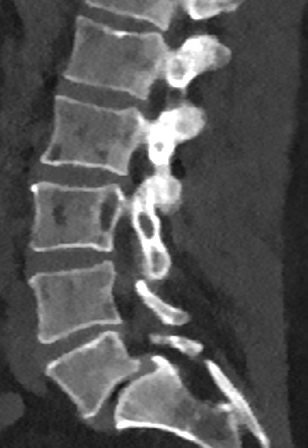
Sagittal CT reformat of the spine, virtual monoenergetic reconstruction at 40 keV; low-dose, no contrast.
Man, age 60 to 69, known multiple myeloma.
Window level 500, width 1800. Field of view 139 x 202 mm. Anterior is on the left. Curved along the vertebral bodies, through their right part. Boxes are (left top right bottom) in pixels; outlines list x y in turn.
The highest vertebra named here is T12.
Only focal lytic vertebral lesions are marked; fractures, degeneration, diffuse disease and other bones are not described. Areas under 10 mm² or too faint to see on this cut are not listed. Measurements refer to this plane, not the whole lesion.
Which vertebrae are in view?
Levels shown: T12 to L5.
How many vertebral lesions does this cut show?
Four focal lytic lesions.
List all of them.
- 8 by 5 mm focal lytic lesion, at (49 144 61 158).
- 6 by 4 mm focal lytic lesion, at (95 148 107 158).
- 9 by 5 mm focal lytic lesion, at (53 204 65 224).
- 17 by 6 mm focal lytic lesion, in 2 parts (size of the first), (101 194 115 229) and (140 216 149 224).